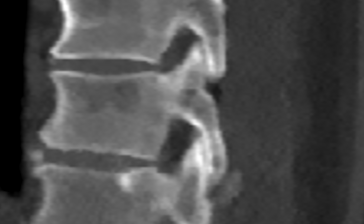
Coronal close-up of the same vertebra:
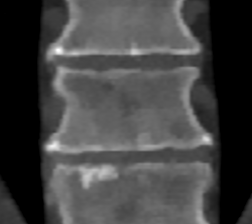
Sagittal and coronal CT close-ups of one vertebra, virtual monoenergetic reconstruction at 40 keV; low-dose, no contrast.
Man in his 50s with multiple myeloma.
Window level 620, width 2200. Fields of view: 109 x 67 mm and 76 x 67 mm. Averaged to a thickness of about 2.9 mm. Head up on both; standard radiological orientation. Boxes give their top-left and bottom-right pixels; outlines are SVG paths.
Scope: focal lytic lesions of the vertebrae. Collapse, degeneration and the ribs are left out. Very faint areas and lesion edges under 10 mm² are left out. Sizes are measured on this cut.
Region: thoracic spine.
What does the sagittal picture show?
- 10 mm lytic lesion, at x1=106 y1=81 x2=137 y2=110.
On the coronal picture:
14 mm lytic lesion, at x1=67 y1=77 x2=112 y2=106.
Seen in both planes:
The lesion at x1=106 y1=81 x2=137 y2=110 (sagittal) is the one at x1=67 y1=77 x2=112 y2=106 (coronal): 9 mm front to back, 14 mm side to side, 9 mm tall.